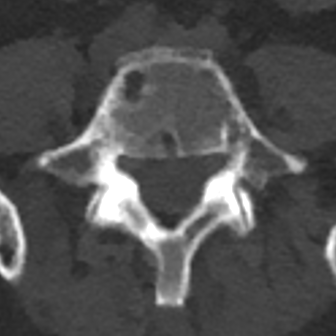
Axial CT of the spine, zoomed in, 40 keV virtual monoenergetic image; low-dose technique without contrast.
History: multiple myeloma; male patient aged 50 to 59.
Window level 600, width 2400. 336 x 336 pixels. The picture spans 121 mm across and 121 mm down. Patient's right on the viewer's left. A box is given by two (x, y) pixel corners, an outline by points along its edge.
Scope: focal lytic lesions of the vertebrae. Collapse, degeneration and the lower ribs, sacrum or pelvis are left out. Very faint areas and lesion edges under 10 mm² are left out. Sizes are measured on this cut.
Region: lumbar spine.
The vertebra's cross-section is at (39, 49)-(304, 306).
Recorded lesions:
11 x 7 mm focal lytic lesion, at (124, 71)-(144, 100). Focal lytic lesion, 6 x 3 mm, at (161, 133)-(174, 146). Focal lytic lesion, 8 x 6 mm, in 2 parts (size of the first), (251, 141)-(268, 159) and (229, 123)-(239, 143).
Total: three focal lytic lesions. Largest: 11 x 7 mm.